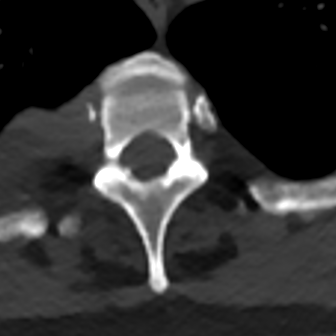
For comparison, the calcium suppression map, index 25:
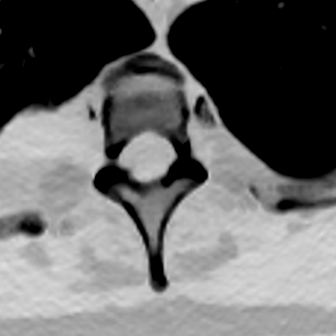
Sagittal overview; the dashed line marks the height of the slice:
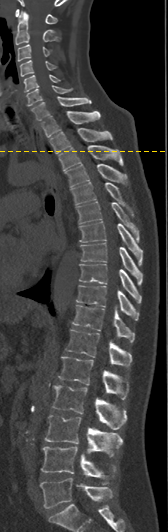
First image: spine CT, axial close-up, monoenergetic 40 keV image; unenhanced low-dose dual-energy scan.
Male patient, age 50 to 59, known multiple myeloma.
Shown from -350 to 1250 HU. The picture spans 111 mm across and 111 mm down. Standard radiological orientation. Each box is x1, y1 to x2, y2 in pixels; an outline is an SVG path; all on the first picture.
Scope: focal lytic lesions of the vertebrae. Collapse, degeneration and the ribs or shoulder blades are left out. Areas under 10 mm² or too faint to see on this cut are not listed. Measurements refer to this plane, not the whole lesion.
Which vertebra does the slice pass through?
The slice cuts parts of T2 and T3.
The vertebra's cross-section is at x1=95 y1=91 x2=207 y2=291.
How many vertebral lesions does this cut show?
No lytic lesion is recorded on this cut.